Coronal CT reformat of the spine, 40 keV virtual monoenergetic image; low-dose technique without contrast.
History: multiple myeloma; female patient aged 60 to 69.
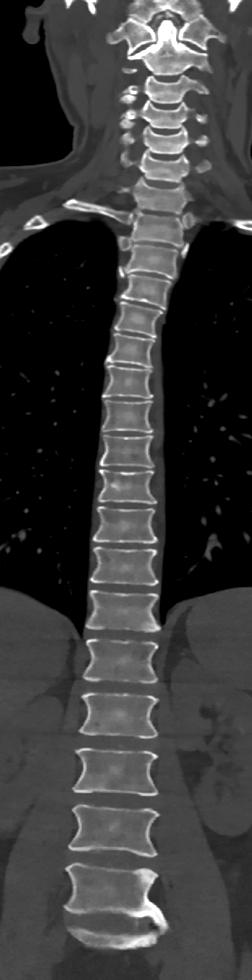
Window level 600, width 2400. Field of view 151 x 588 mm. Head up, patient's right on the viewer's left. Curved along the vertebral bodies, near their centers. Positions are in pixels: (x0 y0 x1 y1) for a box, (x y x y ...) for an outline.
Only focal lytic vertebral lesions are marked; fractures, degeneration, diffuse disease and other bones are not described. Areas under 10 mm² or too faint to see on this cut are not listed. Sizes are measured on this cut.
Vertebrae in view: C1 to L5.
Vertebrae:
C1: (108 14 224 54); C2: (122 20 208 74); C3: (124 76 208 103); C4: (122 96 207 128); C5: (121 120 209 154); C6: (121 151 211 182); C7: (119 178 190 213); T1: (131 210 183 246); T2: (126 245 177 278); T3: (121 275 171 308); T4: (114 302 161 337); T5: (108 333 154 367); T6: (103 365 152 397); T7: (103 400 152 432); T8: (100 435 152 466); T9: (98 470 155 503); T10: (93 507 156 542); T11: (90 547 157 584); T12: (85 590 159 631); L1: (83 639 157 683); L2: (80 693 157 737); L3: (72 748 157 795); L4: (69 804 159 856); L5: (64 863 167 929)
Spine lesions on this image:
Osteolytic lesion, 4 x 3 mm, at (132 454 137 460). 9 x 4 mm osteolytic lesion, at (140 646 147 658).
Summary: two osteolytic lesions. The largest measures 9 x 4 mm.